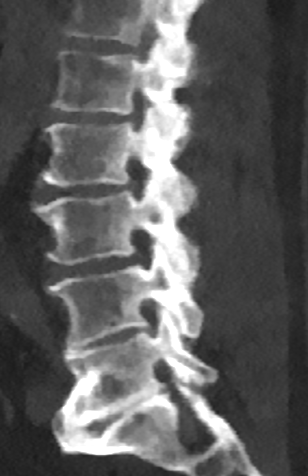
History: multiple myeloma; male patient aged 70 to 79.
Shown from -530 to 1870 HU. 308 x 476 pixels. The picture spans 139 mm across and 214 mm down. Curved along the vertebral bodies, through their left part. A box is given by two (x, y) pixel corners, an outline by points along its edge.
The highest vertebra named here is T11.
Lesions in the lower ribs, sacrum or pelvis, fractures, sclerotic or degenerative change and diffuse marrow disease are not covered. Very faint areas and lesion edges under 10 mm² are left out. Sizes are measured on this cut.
Spine CT, sagittal reformat, monoenergetic 40 keV image; low-dose technique without contrast.
The image shows T11 to L5.
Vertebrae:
T11: (180, 0)-(198, 9)
T12: (63, 0)-(192, 85)
L1: (54, 40)-(188, 155)
L2: (43, 107)-(194, 209)
L3: (35, 177)-(196, 287)
L4: (48, 244)-(201, 352)
L5: (61, 309)-(216, 425)
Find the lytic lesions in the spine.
8 mm focal lytic lesion, at (65, 54)-(76, 70). Focal lytic lesion, 5 mm, at (68, 151)-(77, 162). 10 mm focal lytic lesion, at (102, 375)-(120, 393).
Total: three focal lytic lesions. Largest: 10 mm.